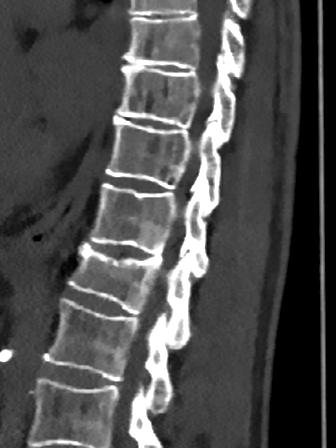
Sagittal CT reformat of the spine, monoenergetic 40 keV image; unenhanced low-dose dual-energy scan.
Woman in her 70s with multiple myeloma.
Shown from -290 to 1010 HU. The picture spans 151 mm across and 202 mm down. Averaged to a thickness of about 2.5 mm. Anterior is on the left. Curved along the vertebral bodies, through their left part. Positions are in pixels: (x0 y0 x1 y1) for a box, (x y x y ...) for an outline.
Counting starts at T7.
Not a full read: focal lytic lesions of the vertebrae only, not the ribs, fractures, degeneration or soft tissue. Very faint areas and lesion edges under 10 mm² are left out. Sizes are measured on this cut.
The image shows T7 to L2.
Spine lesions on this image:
| Finding | Size | Location |
|---|---|---|
| focal lytic lesion | 12 x 4 mm | (144 32 152 57) |
| focal lytic lesion | 10 x 4 mm | (144 91 154 112) |
| focal lytic lesion | 6 x 2 mm | (162 85 167 97) |
| focal lytic lesion | 9 x 5 mm | (148 136 159 153) |
| focal lytic lesion | 6 x 3 mm | (160 168 167 179) |
| focal lytic lesion | 5 x 3 mm | (166 141 172 151) |
| focal lytic lesion | 10 x 4 mm | (52 396 61 417) |
| focal lytic lesion | 7 x 5 mm | (80 402 92 413) |